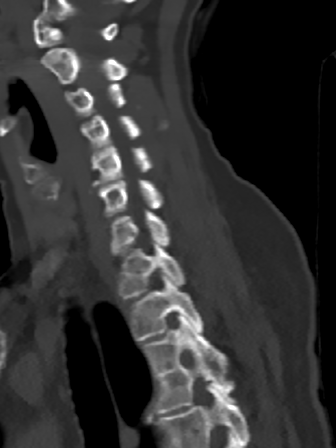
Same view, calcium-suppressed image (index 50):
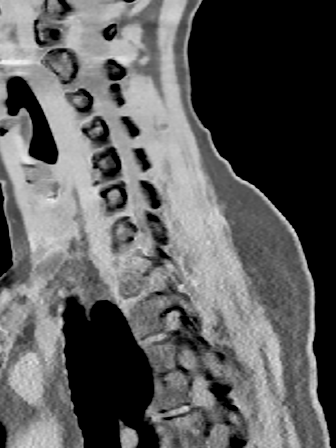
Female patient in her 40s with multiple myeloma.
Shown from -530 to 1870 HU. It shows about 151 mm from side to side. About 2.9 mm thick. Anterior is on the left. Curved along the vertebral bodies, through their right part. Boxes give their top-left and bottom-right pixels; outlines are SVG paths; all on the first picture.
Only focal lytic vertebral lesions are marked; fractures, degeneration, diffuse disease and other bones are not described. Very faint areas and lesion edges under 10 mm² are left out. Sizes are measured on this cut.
Top picture: sagittal reconstruction of a spine CT, monoenergetic 40 keV image; low-dose technique without contrast.
The image shows C1 to T5.
Spine lesions on this image:
0.7 x 0.4 cm lytic lesion, at x1=56 y1=55 x2=66 y2=68.
0.5 x 0.4 cm lytic lesion, at x1=108 y1=190 x2=118 y2=198.
0.6 x 0.3 cm lytic lesion, at x1=136 y1=321 x2=143 y2=334.
0.7 x 0.5 cm lytic lesion, at x1=176 y1=420 x2=189 y2=432.